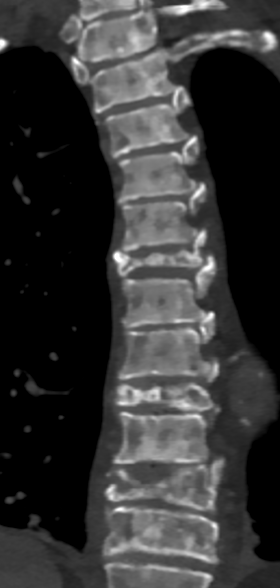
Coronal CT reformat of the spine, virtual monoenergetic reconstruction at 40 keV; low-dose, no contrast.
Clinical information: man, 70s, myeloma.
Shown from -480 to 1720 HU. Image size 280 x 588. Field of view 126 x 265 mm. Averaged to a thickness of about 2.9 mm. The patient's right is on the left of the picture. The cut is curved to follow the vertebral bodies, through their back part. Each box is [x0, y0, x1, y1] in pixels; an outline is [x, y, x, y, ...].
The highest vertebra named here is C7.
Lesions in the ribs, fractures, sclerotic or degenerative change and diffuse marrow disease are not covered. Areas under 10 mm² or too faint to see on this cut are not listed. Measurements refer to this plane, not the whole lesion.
The image shows C7 to L1.
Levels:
C7: [78, 0, 144, 19]; T1: [76, 0, 155, 62]; T2: [91, 52, 172, 111]; T3: [105, 105, 186, 156]; T4: [119, 152, 194, 200]; T5: [122, 201, 194, 251]; T6: [115, 249, 199, 274]; T7: [124, 279, 201, 326]; T8: [119, 328, 203, 378]; T9: [116, 384, 212, 410]; T10: [115, 413, 207, 463]; T11: [106, 466, 216, 508]; T12: [102, 508, 218, 562]; L1: [104, 562, 212, 587]
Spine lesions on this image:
[{"label": "focal osteolytic lesion", "size": "5 mm", "location": "[137, 19, 144, 28]"},
{"label": "focal osteolytic lesion", "size": "6 mm", "location": "[117, 137, 128, 148]"},
{"label": "focal osteolytic lesion", "size": "5 mm", "location": "[138, 210, 145, 220]"},
{"label": "focal osteolytic lesion", "size": "7 mm", "location": "[133, 336, 146, 347]"},
{"label": "focal osteolytic lesion", "size": "5 mm", "location": "[186, 390, 197, 396]"},
{"label": "focal osteolytic lesion", "size": "12 mm", "location": "[128, 420, 140, 445]"},
{"label": "focal osteolytic lesion", "size": "9 mm", "location": "[113, 476, 129, 492]"},
{"label": "focal osteolytic lesion", "size": "10 mm", "location": "[195, 473, 205, 494]"},
{"label": "focal osteolytic lesion", "size": "11 mm", "location": "[122, 514, 131, 537]"},
{"label": "focal osteolytic lesion", "size": "11 mm", "location": "[189, 524, 203, 545]"}]